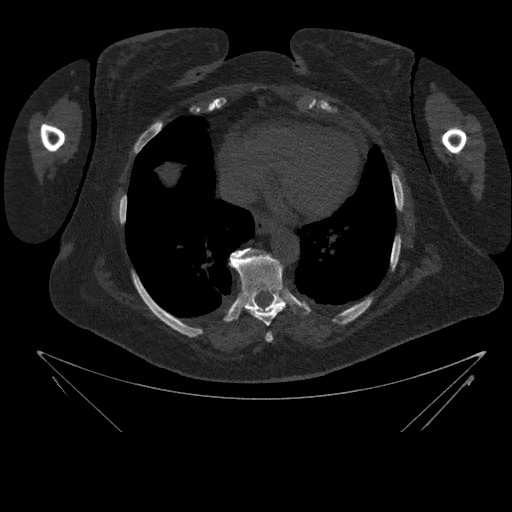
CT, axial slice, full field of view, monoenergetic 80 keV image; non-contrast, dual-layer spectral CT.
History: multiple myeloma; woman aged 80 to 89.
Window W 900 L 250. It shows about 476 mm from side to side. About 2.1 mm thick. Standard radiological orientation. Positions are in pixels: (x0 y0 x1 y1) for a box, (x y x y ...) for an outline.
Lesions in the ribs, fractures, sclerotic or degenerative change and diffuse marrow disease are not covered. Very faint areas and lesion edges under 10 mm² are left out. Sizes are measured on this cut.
Thoracic spine.
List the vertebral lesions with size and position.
No lytic lesion was outlined on this cut.